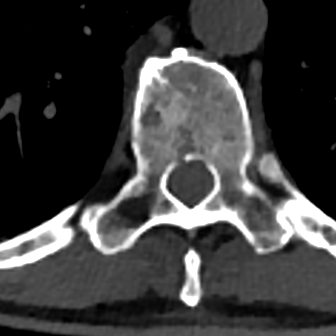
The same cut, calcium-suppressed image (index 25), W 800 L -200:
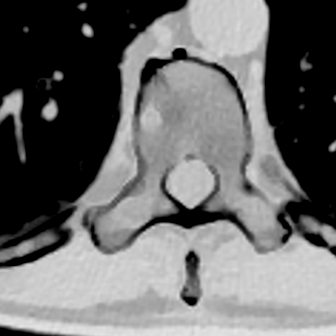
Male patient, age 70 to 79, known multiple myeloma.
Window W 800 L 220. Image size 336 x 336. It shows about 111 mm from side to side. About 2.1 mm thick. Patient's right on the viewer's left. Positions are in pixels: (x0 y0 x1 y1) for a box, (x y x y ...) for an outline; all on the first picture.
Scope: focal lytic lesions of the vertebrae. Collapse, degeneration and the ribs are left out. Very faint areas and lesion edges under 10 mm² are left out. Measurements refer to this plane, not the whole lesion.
First image: axial CT slice, enlarged on the vertebra, virtual monoenergetic reconstruction at 40 keV; low-dose, no contrast.
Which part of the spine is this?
Region: thoracic spine.
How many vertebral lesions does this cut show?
Two focal osteolytic lesions.
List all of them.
Focal osteolytic lesion, 7 x 6 mm, at (140 107 159 128).
Focal osteolytic lesion, 14 x 7 mm, at (163 63 205 84).